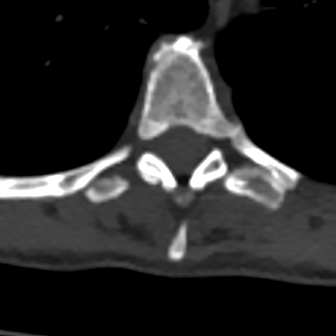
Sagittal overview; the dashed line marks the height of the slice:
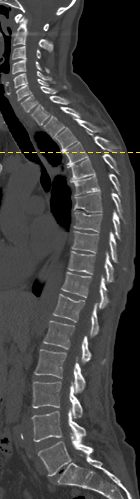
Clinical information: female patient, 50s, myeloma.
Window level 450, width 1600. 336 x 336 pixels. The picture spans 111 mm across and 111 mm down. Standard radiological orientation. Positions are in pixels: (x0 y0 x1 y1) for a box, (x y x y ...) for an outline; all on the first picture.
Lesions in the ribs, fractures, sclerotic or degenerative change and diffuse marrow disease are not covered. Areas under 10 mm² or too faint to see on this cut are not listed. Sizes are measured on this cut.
First image: axial CT slice, enlarged on the vertebra, monoenergetic 40 keV image; non-contrast, dual-layer spectral CT.
The slice cuts parts of T4 and T5.
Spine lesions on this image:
No lytic lesion is recorded on this cut.